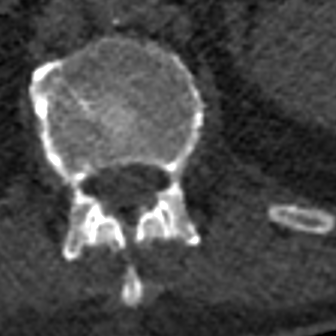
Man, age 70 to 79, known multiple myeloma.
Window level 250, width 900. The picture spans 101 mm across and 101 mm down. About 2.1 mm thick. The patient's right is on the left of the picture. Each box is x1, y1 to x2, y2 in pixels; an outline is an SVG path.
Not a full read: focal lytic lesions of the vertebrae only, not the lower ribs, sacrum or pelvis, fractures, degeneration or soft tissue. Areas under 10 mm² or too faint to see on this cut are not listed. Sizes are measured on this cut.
Axial CT of the spine, zoomed in, conventional reconstruction; low-dose technique without contrast.
The slice lies in the thoracic and lumbar spine.
The slice cuts parts of T12 and L1.
Vertebra: x1=29 y1=36 x2=202 y2=260.
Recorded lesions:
No focal lytic lesion is marked on this image.